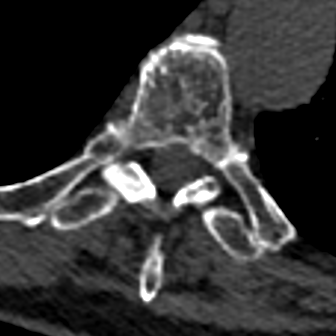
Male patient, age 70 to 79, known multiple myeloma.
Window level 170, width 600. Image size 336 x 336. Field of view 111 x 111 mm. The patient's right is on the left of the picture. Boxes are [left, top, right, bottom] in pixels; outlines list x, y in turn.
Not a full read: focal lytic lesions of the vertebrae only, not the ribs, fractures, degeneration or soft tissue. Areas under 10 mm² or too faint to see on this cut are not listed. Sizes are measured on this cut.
Axial CT slice, enlarged on the vertebra, conventional reconstruction; low-dose, no contrast.
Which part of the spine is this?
Region: thoracic spine.
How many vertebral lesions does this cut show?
One lytic lesion.
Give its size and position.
- 14 by 8 mm lytic lesion, in 4 parts (size of the first), outline [203, 76, 207, 77, 207, 88, 212, 95, 218, 88, 222, 89, 222, 100, 216, 110, 216, 115, 209, 119, 202, 114, 208, 104, 199, 96, 202, 91], outline [183, 111, 194, 114, 198, 121, 194, 125, 186, 125, 185, 134, 182, 136, 173, 130, 173, 121], [170, 79, 181, 101] and [155, 117, 166, 128].